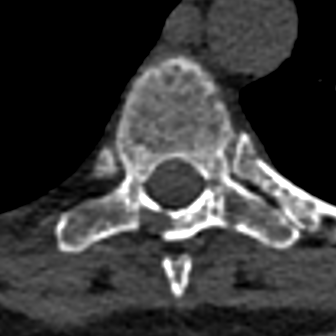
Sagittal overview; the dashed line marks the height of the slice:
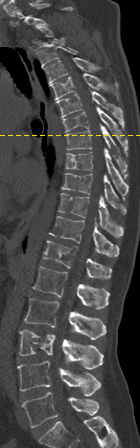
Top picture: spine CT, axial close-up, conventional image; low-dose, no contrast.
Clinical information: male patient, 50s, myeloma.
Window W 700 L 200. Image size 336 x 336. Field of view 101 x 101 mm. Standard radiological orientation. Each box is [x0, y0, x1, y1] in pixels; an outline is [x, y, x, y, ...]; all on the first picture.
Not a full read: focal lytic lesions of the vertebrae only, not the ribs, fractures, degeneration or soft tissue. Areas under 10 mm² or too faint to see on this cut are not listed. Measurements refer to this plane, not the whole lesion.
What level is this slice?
The slice cuts parts of T6 and T7.
The vertebra's cross-section is at [58, 59, 298, 250].
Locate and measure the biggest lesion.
- Osteolytic lesion, 0.8 x 0.6 cm, at [146, 212, 171, 231].